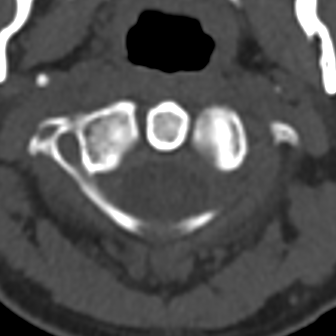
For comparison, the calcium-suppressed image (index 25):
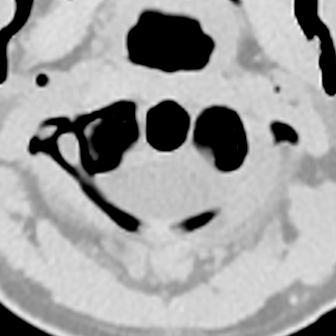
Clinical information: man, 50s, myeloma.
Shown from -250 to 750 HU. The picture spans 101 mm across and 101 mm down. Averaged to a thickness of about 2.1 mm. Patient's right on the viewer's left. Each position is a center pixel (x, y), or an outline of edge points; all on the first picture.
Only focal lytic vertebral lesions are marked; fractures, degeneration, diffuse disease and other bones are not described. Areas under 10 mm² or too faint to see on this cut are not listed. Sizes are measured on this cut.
Top picture: axial CT of the spine, zoomed in, standard (polyenergetic) image; unenhanced low-dose dual-energy scan.
Levels in the slice: C1 and C2.
Recorded lesions:
No lytic lesion was outlined on this cut.